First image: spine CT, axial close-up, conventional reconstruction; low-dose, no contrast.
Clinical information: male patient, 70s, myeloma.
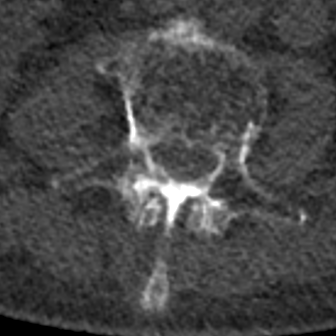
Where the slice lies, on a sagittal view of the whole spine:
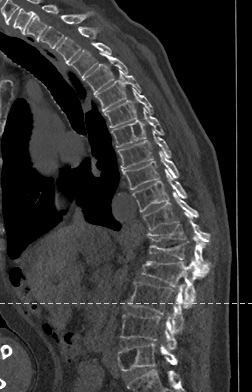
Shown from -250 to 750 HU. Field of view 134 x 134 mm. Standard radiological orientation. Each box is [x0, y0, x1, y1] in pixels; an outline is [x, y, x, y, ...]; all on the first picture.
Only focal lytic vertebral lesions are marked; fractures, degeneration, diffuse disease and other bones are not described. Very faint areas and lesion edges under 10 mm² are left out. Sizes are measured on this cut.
Levels in the slice: L2 and L3.
Vertebra: [52, 20, 305, 234].
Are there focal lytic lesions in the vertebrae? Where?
48 x 23 mm focal lytic lesion, seen as 2 separate areas, of which the first was measured, outline [211, 57, 223, 57, 228, 67, 241, 67, 253, 79, 253, 92, 240, 100, 224, 100, 221, 112, 214, 114, 206, 114, 195, 106, 177, 112, 158, 112, 151, 101, 137, 103, 142, 94, 152, 89, 152, 79, 143, 79, 148, 74, 156, 78, 168, 59, 182, 65, 189, 62, 193, 70, 204, 68] and [250, 108, 261, 122]. 9 x 7 mm focal lytic lesion, at [221, 179, 239, 197].
In all, two focal lytic lesions on this image. The largest measures 48 x 23 mm.